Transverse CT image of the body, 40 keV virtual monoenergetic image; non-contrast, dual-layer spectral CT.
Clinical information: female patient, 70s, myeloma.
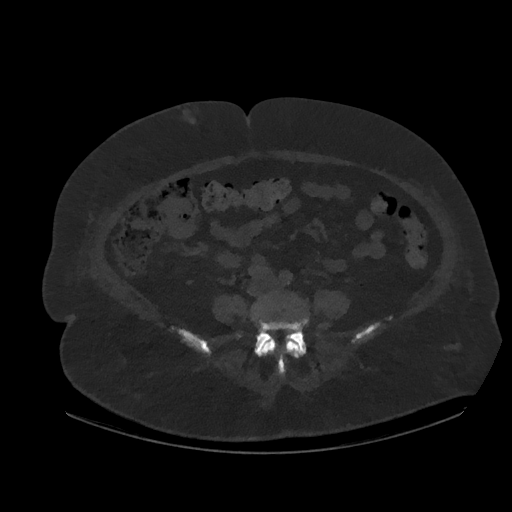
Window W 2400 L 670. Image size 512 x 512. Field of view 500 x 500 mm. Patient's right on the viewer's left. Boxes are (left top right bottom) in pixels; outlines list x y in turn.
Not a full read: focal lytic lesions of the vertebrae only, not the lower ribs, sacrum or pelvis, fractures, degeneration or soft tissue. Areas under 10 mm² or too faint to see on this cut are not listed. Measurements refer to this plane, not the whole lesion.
Lumbar spine.
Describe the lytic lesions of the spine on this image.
No lytic lesion was outlined on this cut.